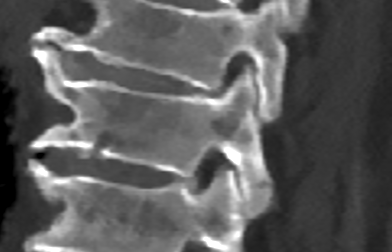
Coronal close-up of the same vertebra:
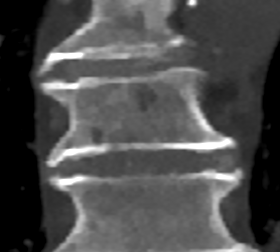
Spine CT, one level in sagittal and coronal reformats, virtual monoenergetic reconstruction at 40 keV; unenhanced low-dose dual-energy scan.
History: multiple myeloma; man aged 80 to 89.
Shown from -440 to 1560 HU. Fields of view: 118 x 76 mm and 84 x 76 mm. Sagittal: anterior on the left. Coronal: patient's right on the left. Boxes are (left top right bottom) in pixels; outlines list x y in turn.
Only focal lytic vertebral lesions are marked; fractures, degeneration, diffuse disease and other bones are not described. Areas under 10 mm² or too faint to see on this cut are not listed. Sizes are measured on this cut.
The pictures show the thoracic spine.
The pictures are centered on T11. Neighbors in view: T9, T10 and T12.
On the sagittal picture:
10 by 6 mm focal osteolytic lesion, outline (104 131 116 134 125 144 118 146 108 142 100 149 94 149 97 136).
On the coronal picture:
Focal osteolytic lesion, 5 by 3 mm, at (91 127 101 142). Focal osteolytic lesion, 8 by 6 mm, at (135 85 156 110).
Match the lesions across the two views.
Sagittal (94 131 125 150) matches coronal (91 127 101 142); AP 9 mm, transverse 3 mm, craniocaudal 6 mm.